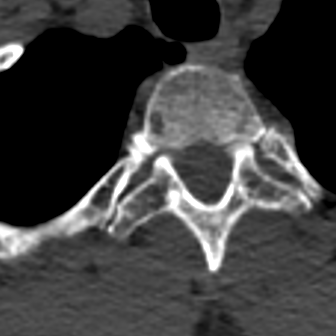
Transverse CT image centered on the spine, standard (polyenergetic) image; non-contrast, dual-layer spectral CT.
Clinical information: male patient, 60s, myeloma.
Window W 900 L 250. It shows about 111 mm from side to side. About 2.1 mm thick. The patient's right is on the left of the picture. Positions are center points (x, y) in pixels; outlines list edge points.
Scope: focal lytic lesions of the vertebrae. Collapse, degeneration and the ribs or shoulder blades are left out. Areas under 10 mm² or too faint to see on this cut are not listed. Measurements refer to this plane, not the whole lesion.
Region: thoracic spine.
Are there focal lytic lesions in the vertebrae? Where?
7 x 4 mm lytic lesion, at center (157, 123).